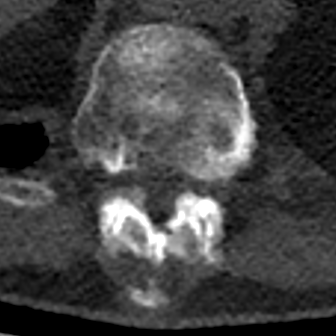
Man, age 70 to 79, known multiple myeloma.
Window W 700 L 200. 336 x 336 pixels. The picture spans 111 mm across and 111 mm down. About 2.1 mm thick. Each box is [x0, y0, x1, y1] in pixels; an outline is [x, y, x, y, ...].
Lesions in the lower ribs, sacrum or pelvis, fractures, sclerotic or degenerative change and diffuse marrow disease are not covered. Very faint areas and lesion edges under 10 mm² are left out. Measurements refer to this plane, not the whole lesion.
Axial CT of the spine, zoomed in, monoenergetic 80 keV image; low-dose technique without contrast.
The slice lies in the thoracic and lumbar spine.
The vertebra's cross-section is at [72, 25, 256, 305].
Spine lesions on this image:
| Finding | Size | Location |
|---|---|---|
| focal osteolytic lesion | 20 x 8 mm | seen as 2 separate areas, of which the first was measured, outline [109, 60, 118, 67, 123, 77, 119, 83, 113, 84, 106, 95, 109, 99, 106, 110, 109, 117, 107, 120, 97, 115, 95, 108, 104, 91, 104, 79, 99, 69] and [81, 119, 97, 139] |
| focal osteolytic lesion | 9 x 6 mm | [119, 113, 136, 139] |